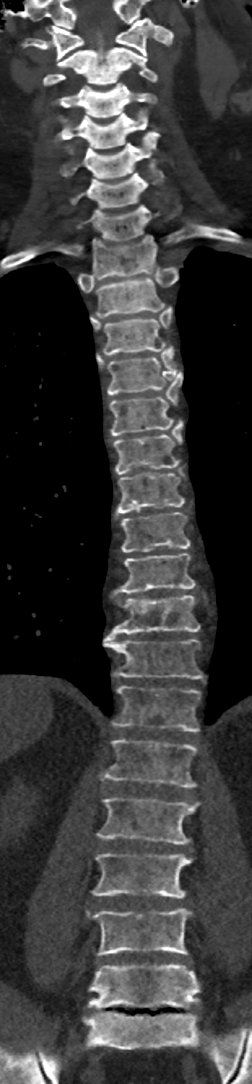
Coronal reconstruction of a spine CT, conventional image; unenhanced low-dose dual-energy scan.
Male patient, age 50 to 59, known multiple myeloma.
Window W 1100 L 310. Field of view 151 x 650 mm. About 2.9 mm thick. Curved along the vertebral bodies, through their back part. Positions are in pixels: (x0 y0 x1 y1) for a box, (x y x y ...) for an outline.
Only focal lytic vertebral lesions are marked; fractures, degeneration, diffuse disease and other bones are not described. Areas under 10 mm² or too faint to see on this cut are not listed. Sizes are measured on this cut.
The image shows C1 to L5.
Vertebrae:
C1: (23 18 173 59); C2: (44 47 157 85); C3: (56 83 157 117); C4: (56 113 147 149); C5: (60 132 159 178); C6: (70 164 163 208); C7: (78 205 181 240); T1: (93 236 157 279); T2: (96 278 163 317); T3: (103 319 165 355); T4: (107 357 170 394); T5: (109 397 173 435); T6: (114 435 178 474); T7: (117 474 184 513); T8: (121 512 189 551); T9: (114 554 194 592); T10: (105 596 199 639); T11: (104 640 204 679); T12: (112 686 201 731); L1: (101 739 196 787); L2: (96 798 199 844); L3: (91 854 191 897); L4: (86 909 191 954); L5: (88 964 201 1007)
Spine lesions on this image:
Lytic lesion, 6 by 3 mm, at (155 339 160 348). 5 by 3 mm lytic lesion, at (112 365 119 370). Lytic lesion, 7 by 5 mm, at (119 406 126 415). 9 by 7 mm lytic lesion, at (147 402 160 413). Lytic lesion, 6 by 5 mm, at (163 456 171 464). 5 by 3 mm lytic lesion, at (129 486 134 493). Lytic lesion, 6 by 3 mm, at (159 486 163 494). 8 by 3 mm lytic lesion, in 2 parts (size of the first), (179 562 183 574) and (173 577 181 584). 17 by 9 mm lytic lesion, in 2 parts (size of the first), (134 611 160 626) and (165 613 179 625); attenuation near 40 HU. 10 by 8 mm lytic lesion, at (132 689 148 703); attenuation near 40 HU. Lytic lesion, 11 by 6 mm, at (171 749 187 759). 5 by 3 mm lytic lesion, at (132 821 136 828). 13 by 11 mm lytic lesion, at (105 858 124 876); attenuation near 80 HU.
In all, 13 lytic lesions on this image. The largest measures 17 by 9 mm.